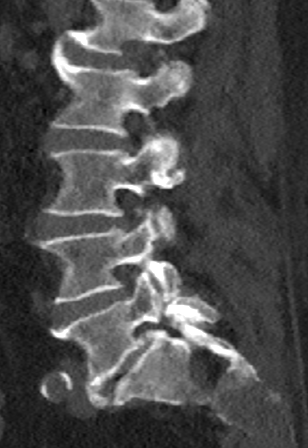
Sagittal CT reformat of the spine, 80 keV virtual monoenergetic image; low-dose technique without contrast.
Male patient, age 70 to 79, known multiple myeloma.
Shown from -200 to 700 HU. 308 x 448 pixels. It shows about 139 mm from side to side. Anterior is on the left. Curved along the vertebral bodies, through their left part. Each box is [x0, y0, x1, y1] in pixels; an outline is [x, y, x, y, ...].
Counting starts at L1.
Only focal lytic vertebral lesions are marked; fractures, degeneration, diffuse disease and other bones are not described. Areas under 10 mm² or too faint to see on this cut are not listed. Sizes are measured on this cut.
The image shows L1 to L5.
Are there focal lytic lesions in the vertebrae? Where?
[{"label": "lytic lesion", "size": "0.8 x 0.6 cm", "location": "[120, 41, 136, 54]"},
{"label": "lytic lesion", "size": "0.9 x 0.6 cm", "location": "[67, 248, 80, 265]"},
{"label": "lytic lesion", "size": "0.5 x 0.4 cm", "location": "[80, 326, 88, 335]"}]